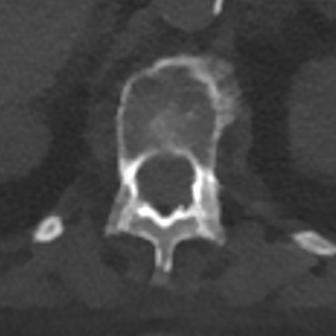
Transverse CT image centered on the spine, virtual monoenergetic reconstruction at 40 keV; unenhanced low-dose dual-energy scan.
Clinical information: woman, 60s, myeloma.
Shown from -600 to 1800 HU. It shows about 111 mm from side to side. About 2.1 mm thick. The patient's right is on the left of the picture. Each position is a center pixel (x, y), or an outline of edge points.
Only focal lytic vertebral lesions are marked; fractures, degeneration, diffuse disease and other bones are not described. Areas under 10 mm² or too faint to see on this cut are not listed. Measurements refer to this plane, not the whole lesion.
Thoracic and lumbar spine.
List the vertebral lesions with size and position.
9 by 5 mm lytic lesion, outline (142, 77) (150, 77) (159, 84) (152, 91) (135, 93) (132, 87).
In all, one lytic lesion on this image.